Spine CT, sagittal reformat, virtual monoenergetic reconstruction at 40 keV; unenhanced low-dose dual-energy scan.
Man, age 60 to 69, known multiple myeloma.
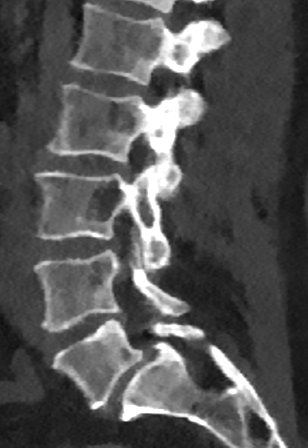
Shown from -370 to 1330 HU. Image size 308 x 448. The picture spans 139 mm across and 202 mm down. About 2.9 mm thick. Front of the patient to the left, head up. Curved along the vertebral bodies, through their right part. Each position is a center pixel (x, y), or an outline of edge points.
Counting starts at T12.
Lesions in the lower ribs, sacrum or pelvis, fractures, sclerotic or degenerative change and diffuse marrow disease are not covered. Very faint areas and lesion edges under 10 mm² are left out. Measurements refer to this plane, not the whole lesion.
Levels shown: T12 to L5.
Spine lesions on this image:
21 by 12 mm focal osteolytic lesion, seen as 2 separate areas, of which the first was measured, outline (110, 181) (117, 183) (120, 192) (120, 200) (113, 207) (111, 214) (103, 221) (97, 220) (94, 217) (86, 218) (88, 203) (92, 200) (95, 189) (99, 186) (106, 187) and center (145, 210). Focal osteolytic lesion, 9 by 5 mm, seen as 2 separate areas, of which the first was measured, center (100, 266) and center (94, 281).
Summary: two focal osteolytic lesions. Largest: 21 by 12 mm.